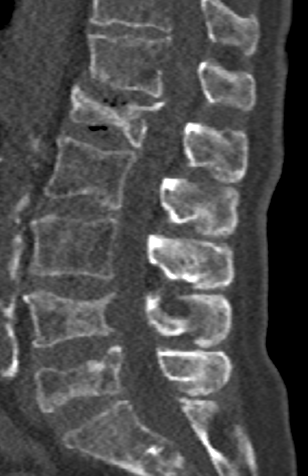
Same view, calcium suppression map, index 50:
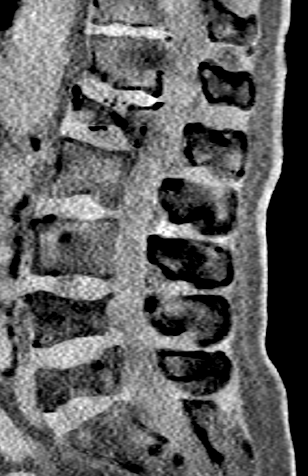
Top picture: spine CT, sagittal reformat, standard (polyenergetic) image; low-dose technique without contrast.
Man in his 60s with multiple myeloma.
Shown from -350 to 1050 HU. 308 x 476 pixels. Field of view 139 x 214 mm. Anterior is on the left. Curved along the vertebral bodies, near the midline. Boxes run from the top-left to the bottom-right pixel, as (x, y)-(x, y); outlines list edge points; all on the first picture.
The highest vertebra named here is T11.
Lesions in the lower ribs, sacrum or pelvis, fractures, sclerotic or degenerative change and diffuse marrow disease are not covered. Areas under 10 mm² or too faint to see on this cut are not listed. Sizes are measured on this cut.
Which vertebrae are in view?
Levels shown: T11 to L5.
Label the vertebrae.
T11: (91, 0)-(259, 54); T12: (89, 34)-(255, 111); L1: (71, 85)-(248, 180); L2: (45, 136)-(237, 235); L3: (30, 215)-(233, 288); L4: (23, 291)-(231, 347); L5: (34, 346)-(231, 411)
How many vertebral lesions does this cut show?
Five osteolytic lesions.
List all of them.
0.8 x 0.5 cm osteolytic lesion, at (141, 69)-(155, 84).
2.4 x 1.9 cm osteolytic lesion, in 2 parts (size of the first), outline (79, 223) (81, 226) (77, 228) (77, 235) (85, 232) (89, 227) (97, 227) (100, 233) (111, 232) (109, 248) (99, 270) (95, 270) (93, 264) (87, 260) (79, 262) (76, 266) (67, 262) (67, 253) (75, 236) (71, 232) (71, 228) (74, 224) and outline (58, 222) (65, 222) (65, 228) (57, 232) (57, 240) (51, 244) (51, 264) (50, 266) (47, 266) (43, 262) (43, 256) (41, 254) (43, 249) (43, 236) (48, 234) (52, 227).
1.5 x 1.2 cm osteolytic lesion, at (39, 311)-(66, 339).
1.8 x 1.1 cm osteolytic lesion, at (41, 372)-(79, 395).
0.8 x 0.4 cm osteolytic lesion, at (102, 370)-(111, 387).